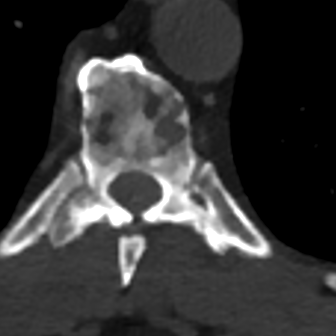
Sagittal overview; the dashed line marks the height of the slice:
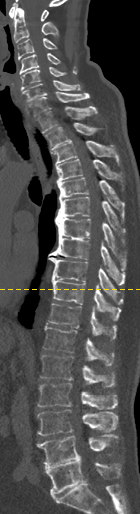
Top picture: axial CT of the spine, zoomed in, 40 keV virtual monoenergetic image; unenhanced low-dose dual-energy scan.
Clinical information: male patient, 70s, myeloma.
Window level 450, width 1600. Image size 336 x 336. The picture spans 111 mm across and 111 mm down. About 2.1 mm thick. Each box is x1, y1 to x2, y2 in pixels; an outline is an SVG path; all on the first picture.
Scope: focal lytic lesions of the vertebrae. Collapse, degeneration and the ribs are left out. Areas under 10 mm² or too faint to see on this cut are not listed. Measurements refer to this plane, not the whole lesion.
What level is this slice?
Levels in the slice: T9 and T10.
Vertebra: x1=50 y1=57 x2=224 y2=251.
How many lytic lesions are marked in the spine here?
Two focal osteolytic lesions.
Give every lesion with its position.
11 mm focal osteolytic lesion, at x1=92 y1=111 x2=112 y2=145.
15 mm focal osteolytic lesion, in 2 parts (size of the first), x1=154 y1=102 x2=185 y2=145 and x1=142 y1=88 x2=162 y2=118.